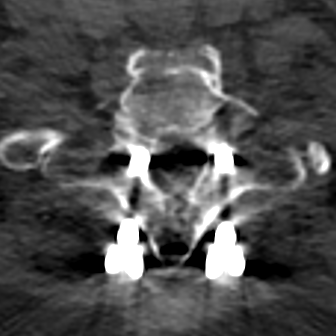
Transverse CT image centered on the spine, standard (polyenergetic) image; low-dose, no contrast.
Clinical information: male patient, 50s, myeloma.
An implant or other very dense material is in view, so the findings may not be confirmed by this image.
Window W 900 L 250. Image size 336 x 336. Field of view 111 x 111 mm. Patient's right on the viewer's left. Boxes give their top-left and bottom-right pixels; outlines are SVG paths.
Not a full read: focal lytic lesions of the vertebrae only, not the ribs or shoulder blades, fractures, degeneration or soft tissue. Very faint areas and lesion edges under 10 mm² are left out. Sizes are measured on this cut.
The slice lies in the cervical and thoracic spine.
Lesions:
1.0 x 0.6 cm focal lytic lesion, at x1=133 y1=77 x2=160 y2=94.
Summary: one focal lytic lesion.